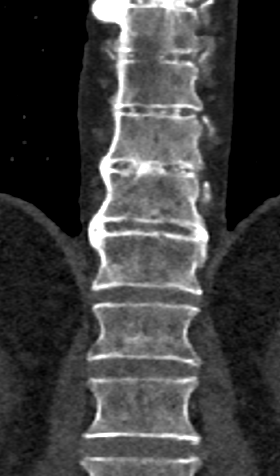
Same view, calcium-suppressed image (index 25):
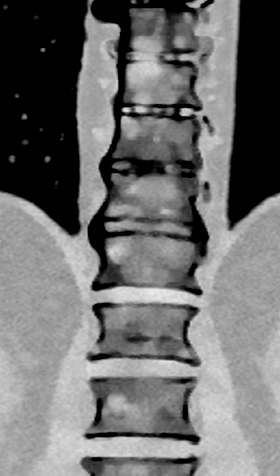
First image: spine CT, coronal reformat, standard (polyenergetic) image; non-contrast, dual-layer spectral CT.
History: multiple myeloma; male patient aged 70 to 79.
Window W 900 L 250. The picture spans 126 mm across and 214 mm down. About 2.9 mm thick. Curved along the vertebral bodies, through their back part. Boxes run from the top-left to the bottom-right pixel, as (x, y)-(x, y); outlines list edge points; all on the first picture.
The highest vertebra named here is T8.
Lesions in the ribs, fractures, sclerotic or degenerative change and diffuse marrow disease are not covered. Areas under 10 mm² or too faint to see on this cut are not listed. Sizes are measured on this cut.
Levels shown: T8 to L3.
Spine lesions on this image:
Lytic lesion, 10 x 6 mm, at (136, 37)-(155, 51); mean about 60 HU. 6 x 5 mm lytic lesion, at (175, 36)-(185, 47). Lytic lesion, 20 x 14 mm, seen as 2 separate areas, of which the first was measured, outline (147, 60) (154, 60) (161, 70) (158, 74) (153, 73) (145, 77) (146, 79) (152, 80) (150, 82) (147, 81) (143, 86) (148, 92) (148, 98) (146, 103) (142, 103) (134, 100) (134, 97) (141, 93) (142, 89) (129, 82) (127, 73) (132, 65) and (173, 75)-(180, 83); mean about 60 HU.
In all, three lytic lesions on this image. Largest: 20 x 14 mm.